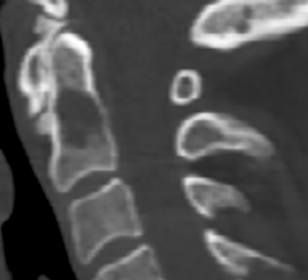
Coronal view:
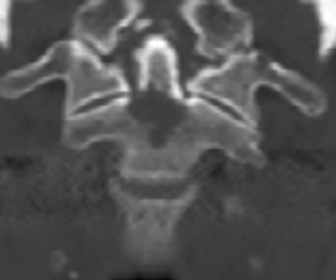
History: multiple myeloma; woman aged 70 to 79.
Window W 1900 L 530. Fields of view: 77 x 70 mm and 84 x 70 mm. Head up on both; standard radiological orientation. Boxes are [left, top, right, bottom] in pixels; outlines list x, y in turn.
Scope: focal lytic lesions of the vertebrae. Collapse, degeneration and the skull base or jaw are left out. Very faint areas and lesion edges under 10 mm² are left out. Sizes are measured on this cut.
Spine CT, one level in sagittal and coronal reformats, conventional image; low-dose technique without contrast.
Cervical spine.
Centered on C2. Also in view: C1, C3 and C4.
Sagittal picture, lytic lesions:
Focal osteolytic lesion, 15 by 10 mm, at [56, 89, 101, 148]; attenuation near 60 HU.
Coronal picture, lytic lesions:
Focal osteolytic lesion, 15 by 12 mm, at [128, 88, 182, 148]; attenuation near 60 HU.
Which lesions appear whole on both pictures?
Sagittal [56, 89, 101, 148] matches coronal [128, 88, 182, 148]; AP 11 mm, transverse 14 mm, craniocaudal 15 mm.